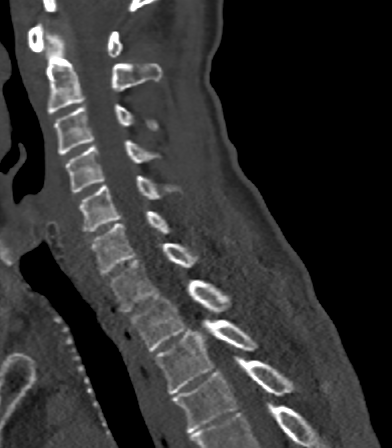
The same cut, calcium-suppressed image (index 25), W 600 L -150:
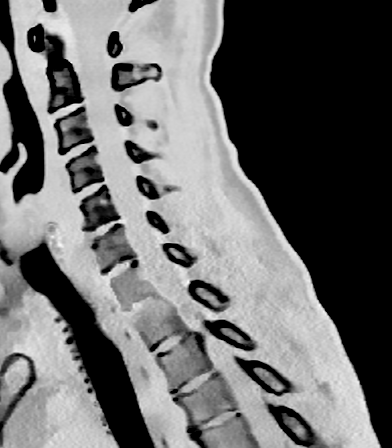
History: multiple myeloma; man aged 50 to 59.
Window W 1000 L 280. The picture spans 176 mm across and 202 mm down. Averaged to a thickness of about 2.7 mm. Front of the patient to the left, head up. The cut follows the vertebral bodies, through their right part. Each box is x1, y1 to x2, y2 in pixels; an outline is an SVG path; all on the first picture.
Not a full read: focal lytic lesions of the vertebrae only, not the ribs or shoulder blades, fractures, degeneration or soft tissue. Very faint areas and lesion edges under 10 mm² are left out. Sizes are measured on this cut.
First image: sagittal CT reformat of the spine, conventional image; low-dose technique without contrast.
Levels shown: C1 to T4.
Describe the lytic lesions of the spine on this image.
| Finding | Size | Location |
|---|---|---|
| osteolytic lesion | 6 x 4 mm | x1=54 y1=73 x2=62 y2=84 |